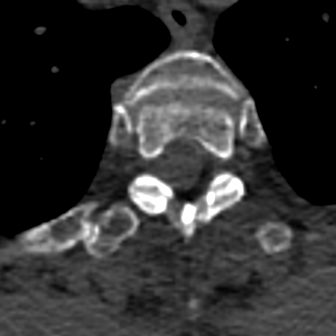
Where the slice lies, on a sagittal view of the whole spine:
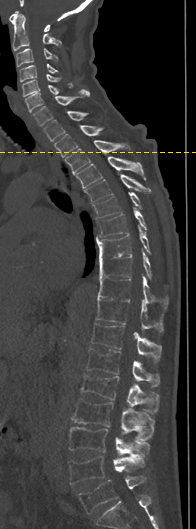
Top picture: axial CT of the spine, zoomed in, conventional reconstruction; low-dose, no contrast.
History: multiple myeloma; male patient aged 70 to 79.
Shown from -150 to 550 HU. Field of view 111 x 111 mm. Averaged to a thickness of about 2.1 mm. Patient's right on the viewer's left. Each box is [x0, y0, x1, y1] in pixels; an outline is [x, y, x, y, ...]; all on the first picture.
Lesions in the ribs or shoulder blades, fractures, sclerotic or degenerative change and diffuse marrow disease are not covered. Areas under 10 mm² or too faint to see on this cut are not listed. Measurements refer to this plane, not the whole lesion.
Levels in the slice: T2, T3 and T4.
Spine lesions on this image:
No lytic lesion is recorded on this cut.